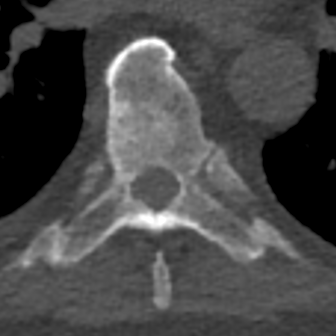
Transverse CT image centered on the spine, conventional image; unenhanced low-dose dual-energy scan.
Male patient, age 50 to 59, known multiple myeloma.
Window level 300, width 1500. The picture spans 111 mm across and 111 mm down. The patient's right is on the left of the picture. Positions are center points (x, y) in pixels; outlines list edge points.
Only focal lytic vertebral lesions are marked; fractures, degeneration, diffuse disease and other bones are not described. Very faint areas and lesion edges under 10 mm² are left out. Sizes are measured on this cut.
Region: thoracic spine.
The slice cuts parts of T7 and T8.
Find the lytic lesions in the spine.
No focal lytic lesion is marked on this image.